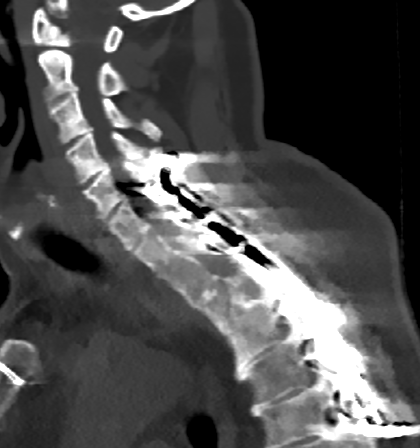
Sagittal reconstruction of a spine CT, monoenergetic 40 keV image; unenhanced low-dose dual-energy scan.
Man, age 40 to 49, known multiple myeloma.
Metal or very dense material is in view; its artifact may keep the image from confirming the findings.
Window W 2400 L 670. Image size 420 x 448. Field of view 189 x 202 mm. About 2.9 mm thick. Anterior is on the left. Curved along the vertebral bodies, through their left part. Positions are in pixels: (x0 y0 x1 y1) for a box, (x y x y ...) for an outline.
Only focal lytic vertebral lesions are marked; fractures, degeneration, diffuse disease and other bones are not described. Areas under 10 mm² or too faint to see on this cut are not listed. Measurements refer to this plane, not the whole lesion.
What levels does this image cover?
Levels shown: C1 to T6.
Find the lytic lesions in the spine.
No lytic lesion is recorded on this cut.